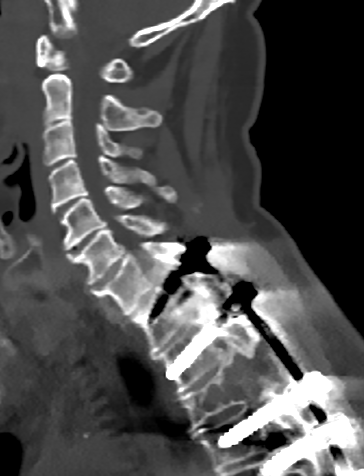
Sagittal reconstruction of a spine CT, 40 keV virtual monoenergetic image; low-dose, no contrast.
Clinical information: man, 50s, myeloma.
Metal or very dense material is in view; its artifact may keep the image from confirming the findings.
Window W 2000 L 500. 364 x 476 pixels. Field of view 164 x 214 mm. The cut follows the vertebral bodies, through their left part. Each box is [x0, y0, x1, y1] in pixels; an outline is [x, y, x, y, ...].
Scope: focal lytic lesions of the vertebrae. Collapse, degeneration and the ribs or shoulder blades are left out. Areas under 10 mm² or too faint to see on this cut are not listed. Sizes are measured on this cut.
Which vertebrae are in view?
Levels shown: C1 to T5.
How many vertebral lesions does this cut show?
Four lytic lesions.
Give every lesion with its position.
- Lytic lesion, 5 by 3 mm, at [69, 215, 76, 226].
- Lytic lesion, 6 by 3 mm, at [90, 241, 102, 249].
- Lytic lesion, 8 by 5 mm, at [153, 324, 163, 340].
- Lytic lesion, 24 by 14 mm, outline [226, 373, 241, 386, 243, 398, 237, 400, 232, 399, 227, 403, 217, 401, 212, 410, 203, 411, 200, 415, 197, 415, 197, 411, 203, 410, 197, 407, 197, 399, 201, 404, 207, 395, 208, 388, 212, 384, 215, 384, 223, 390].